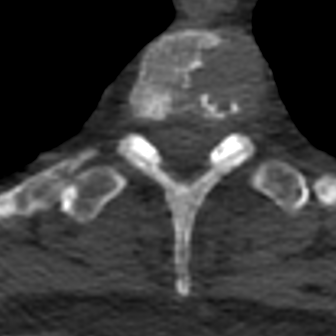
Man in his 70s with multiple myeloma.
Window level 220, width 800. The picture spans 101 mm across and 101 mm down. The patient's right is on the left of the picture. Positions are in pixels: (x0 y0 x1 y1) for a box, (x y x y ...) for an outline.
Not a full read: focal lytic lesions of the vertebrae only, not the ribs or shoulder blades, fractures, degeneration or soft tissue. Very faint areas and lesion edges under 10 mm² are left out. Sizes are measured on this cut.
Axial CT slice, enlarged on the vertebra, monoenergetic 80 keV image; low-dose technique without contrast.
The slice lies in the thoracic spine.
Levels in the slice: T2 and T3.
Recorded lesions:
- Lytic lesion, 1.9 x 1.3 cm, at (188 49 233 110).